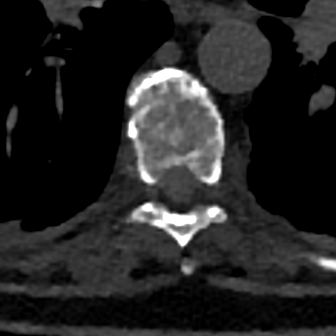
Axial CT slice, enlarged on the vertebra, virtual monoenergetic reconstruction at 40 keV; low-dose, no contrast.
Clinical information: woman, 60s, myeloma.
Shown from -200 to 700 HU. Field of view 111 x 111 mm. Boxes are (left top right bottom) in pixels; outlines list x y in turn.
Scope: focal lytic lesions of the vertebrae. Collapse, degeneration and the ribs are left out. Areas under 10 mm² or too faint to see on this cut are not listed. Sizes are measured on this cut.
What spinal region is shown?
Region: thoracic spine.
The vertebra's cross-section is at (127 71 223 245).
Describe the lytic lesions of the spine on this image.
No focal lytic lesion is marked on this image.